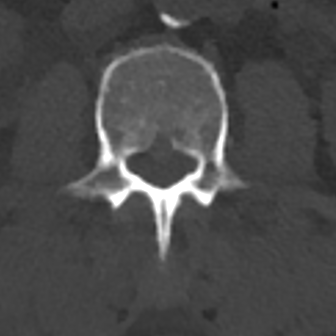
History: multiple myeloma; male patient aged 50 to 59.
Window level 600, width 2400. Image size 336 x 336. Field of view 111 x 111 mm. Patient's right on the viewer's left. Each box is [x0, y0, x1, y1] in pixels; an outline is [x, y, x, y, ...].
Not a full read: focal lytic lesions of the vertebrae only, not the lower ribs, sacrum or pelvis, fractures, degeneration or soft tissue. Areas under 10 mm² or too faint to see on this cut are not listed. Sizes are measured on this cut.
Axial CT of the spine, zoomed in, 40 keV virtual monoenergetic image; unenhanced low-dose dual-energy scan.
Region: lumbar spine.
Recorded lesions:
5 mm focal lytic lesion, at [173, 128, 186, 141].